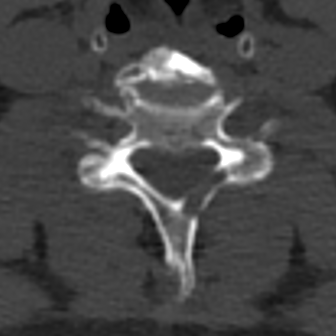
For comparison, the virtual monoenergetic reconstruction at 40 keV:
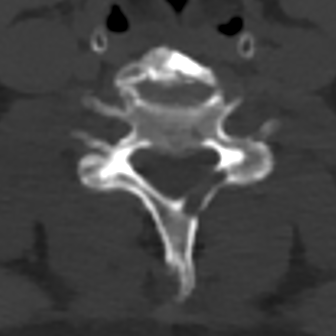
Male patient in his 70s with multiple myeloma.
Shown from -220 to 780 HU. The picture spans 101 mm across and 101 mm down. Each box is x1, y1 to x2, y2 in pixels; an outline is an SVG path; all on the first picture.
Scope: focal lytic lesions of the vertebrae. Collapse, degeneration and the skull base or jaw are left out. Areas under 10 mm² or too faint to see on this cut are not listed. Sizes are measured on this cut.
First image: transverse CT image centered on the spine, virtual monoenergetic reconstruction at 80 keV; low-dose technique without contrast.
Region: cervical spine.
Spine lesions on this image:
| Label | Size on this cut | Position |
|---|---|---|
| lytic lesion | 5 mm | x1=185 y1=197 x2=200 y2=212 |